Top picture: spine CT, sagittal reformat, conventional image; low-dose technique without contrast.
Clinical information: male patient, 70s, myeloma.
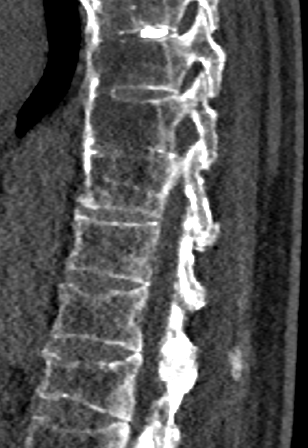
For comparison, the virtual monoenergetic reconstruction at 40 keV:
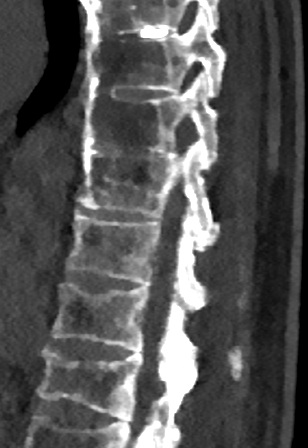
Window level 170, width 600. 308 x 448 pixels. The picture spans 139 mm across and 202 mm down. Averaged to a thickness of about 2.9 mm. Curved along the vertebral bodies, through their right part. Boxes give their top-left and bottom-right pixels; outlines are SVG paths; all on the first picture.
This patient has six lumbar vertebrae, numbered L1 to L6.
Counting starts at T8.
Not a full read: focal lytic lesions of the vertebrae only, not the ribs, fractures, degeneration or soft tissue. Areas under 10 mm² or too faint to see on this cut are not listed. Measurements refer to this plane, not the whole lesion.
The image shows T8 to L3.
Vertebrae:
T8: x1=81 y1=0 x2=219 y2=35
T9: x1=89 y1=10 x2=225 y2=95
T10: x1=85 y1=42 x2=216 y2=165
T11: x1=79 y1=142 x2=216 y2=247
T12: x1=68 y1=213 x2=206 y2=308
L1: x1=53 y1=284 x2=240 y2=380
L2: x1=37 y1=349 x2=193 y2=447
L3: x1=26 y1=417 x2=154 y2=447
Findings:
| Finding | Size | Location |
|---|---|---|
| lytic lesion | 9 x 7 mm | x1=111 y1=12 x2=130 y2=28 |
| lytic lesion | partly visible | x1=167 y1=0 x2=177 y2=7 |
| lytic lesion | 50 x 32 mm | outline M104 42L129 43L142 55L162 49L164 66L142 61L140 68L133 69L125 75V80L116 81L109 88L113 100L129 103L130 107L153 106L156 118L138 121L149 143L96 137L92 111L99 96L96 89L100 75L105 70L94 64V60Z |
| lytic lesion | 18 x 15 mm | seen as 2 separate areas, of which the first was measured, x1=115 y1=150 x2=149 y2=183 and x1=91 y1=158 x2=110 y2=196 |
| lytic lesion | 11 x 8 mm | x1=83 y1=223 x2=101 y2=246 |
| lytic lesion | 21 x 12 mm | outline M77 298H80L86 312L93 317L94 321L89 326L90 328L102 329L103 333L97 334L96 331L88 333L85 329L82 333H74V327L76 325L74 321L76 318L71 315L70 311L65 307L71 306Z |
| lytic lesion | 12 x 7 mm | x1=92 y1=373 x2=114 y2=391 |